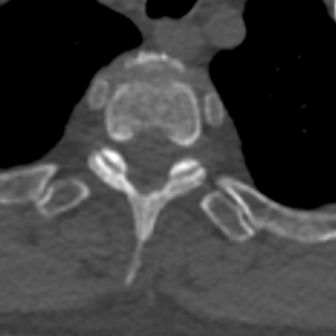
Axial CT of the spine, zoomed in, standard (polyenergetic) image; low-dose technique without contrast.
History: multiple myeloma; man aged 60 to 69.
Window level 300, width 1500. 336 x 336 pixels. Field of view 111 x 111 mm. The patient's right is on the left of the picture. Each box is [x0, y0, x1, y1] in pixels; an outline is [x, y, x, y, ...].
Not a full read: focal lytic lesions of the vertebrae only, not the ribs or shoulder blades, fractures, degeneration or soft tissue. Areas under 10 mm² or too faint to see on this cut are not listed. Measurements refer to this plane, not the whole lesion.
Thoracic spine.
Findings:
No lytic lesion is recorded on this cut.